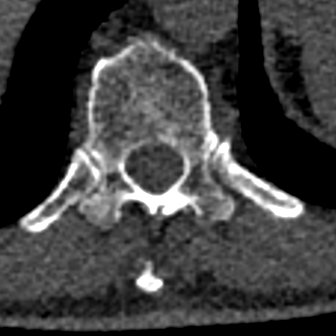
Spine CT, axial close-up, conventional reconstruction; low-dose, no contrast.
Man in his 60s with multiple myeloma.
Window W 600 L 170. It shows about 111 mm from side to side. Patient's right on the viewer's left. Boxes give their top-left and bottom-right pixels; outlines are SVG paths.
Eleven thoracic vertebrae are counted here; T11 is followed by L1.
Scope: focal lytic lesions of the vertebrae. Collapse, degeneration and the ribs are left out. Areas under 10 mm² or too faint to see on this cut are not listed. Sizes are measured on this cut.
The slice lies in the thoracic spine.
Levels in the slice: T10 and T11.
The vertebra's cross-section is at x1=81 y1=39 x2=233 y2=222.
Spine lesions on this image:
- 0.6 x 0.2 cm lytic lesion, at x1=121 y1=82 x2=129 y2=97.
- 0.7 x 0.5 cm lytic lesion, at x1=161 y1=63 x2=182 y2=77.
- 0.6 x 0.4 cm lytic lesion, at x1=187 y1=131 x2=203 y2=147.
- 0.8 x 0.4 cm lytic lesion, at x1=187 y1=167 x2=200 y2=189.